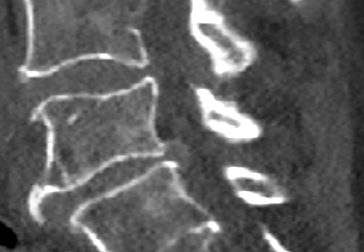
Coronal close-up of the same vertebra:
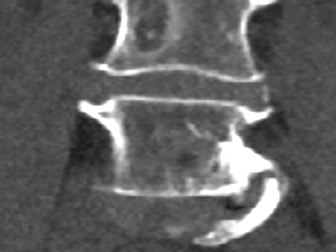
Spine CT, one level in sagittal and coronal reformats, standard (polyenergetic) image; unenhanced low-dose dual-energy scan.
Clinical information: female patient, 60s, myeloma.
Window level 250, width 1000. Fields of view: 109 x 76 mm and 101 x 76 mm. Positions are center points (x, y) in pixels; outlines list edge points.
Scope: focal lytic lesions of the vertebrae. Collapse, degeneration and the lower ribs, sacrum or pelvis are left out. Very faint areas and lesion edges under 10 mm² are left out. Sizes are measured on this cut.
Region: lumbar spine.
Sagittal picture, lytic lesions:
Osteolytic lesion, 0.5 x 0.4 cm, at center (65, 154).
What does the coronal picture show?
- Osteolytic lesion, partly visible, at center (148, 25).
- Osteolytic lesion, 0.8 x 0.5 cm, at center (142, 122).
- Osteolytic lesion, 0.8 x 0.5 cm, at center (189, 159).
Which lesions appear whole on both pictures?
Sagittal center (65, 154) matches coronal center (189, 159); AP 4 mm, transverse 7 mm, craniocaudal 5 mm.